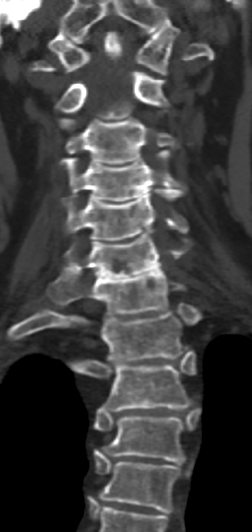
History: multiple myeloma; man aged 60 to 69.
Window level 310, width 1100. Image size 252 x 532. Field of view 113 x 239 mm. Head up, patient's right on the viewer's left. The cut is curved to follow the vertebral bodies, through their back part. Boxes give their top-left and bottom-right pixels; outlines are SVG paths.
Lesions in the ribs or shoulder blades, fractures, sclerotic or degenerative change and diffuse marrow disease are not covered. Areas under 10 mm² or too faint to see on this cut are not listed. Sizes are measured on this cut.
Coronal CT reformat of the spine, conventional image; non-contrast, dual-layer spectral CT.
Levels shown: C1 to T5.
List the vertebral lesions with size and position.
[{"label": "osteolytic lesion", "size": "8 mm", "location": "x1=112 y1=259 x2=127 y2=271"},
{"label": "osteolytic lesion", "size": "12 mm", "location": "x1=151 y1=474 x2=163 y2=500", "density": "about 80 HU inside"}]